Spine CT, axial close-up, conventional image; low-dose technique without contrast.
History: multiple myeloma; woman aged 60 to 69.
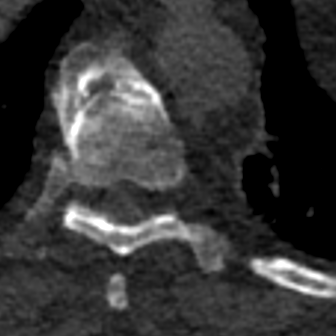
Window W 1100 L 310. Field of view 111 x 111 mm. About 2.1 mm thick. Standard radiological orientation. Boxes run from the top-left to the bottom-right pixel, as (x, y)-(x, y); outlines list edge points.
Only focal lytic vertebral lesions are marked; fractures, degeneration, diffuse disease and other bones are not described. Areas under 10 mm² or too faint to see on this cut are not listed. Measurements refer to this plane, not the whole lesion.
The slice lies in the thoracic spine.
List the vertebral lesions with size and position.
8 mm focal osteolytic lesion, at (90, 76)-(112, 92).
5 mm focal osteolytic lesion, at (143, 141)-(157, 151).